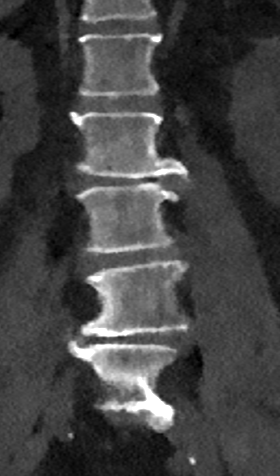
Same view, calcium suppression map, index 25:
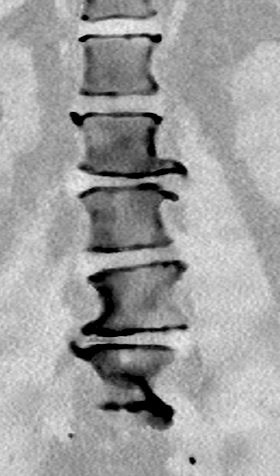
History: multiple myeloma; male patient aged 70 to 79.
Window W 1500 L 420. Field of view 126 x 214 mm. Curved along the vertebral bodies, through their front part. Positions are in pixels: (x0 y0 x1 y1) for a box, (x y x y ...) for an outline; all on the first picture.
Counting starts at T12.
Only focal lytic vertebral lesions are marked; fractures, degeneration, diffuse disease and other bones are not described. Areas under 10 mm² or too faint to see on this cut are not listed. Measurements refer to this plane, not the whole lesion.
Top picture: coronal reconstruction of a spine CT, monoenergetic 40 keV image; low-dose, no contrast.
The image shows T12 to L5.
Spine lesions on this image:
No focal lytic lesion is marked on this image.